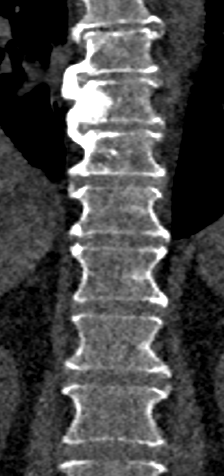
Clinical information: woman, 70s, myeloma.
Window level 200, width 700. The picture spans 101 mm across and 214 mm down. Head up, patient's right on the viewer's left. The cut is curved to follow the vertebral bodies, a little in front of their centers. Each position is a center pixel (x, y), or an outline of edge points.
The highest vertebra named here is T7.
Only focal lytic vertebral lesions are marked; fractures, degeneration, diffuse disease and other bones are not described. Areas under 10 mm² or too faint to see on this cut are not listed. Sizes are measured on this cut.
Coronal CT reformat of the spine, standard (polyenergetic) image; non-contrast, dual-layer spectral CT.
Vertebrae in view: T7 to L3.
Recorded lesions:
Partly visible focal lytic lesion, at center (126, 4). Focal lytic lesion, 12 mm, outline (101, 48) (103, 48) (105, 54) (114, 58) (116, 67) (103, 68) (92, 62) (92, 56). Focal lytic lesion, 9 mm, at center (99, 159). 9 mm focal lytic lesion, at center (137, 158).
Summary: four focal lytic lesions.